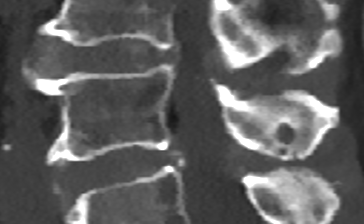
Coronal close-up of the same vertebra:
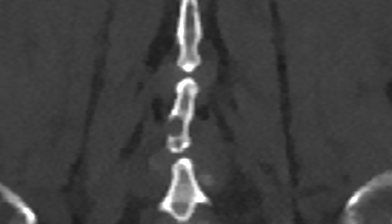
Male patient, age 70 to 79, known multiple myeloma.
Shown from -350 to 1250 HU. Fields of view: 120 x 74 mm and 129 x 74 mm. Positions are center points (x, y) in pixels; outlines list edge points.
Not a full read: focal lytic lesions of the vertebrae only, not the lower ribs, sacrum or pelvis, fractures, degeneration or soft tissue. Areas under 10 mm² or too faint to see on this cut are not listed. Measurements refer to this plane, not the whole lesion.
Two enlarged CT reformats of a vertebra, sagittal then coronal, monoenergetic 40 keV image; low-dose technique without contrast.
Region: lumbar spine.
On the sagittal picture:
- 0.6 x 0.4 cm lytic lesion, at center (285, 134).
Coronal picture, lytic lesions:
- 0.6 x 0.4 cm lytic lesion, at center (175, 126).
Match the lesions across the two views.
Sagittal center (285, 134) matches coronal center (175, 126); AP 4 mm, transverse 4 mm, craniocaudal 6 mm.